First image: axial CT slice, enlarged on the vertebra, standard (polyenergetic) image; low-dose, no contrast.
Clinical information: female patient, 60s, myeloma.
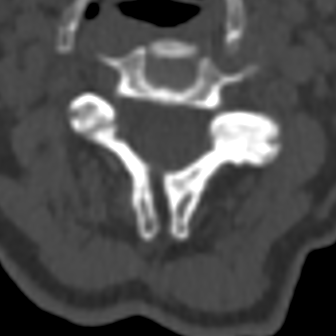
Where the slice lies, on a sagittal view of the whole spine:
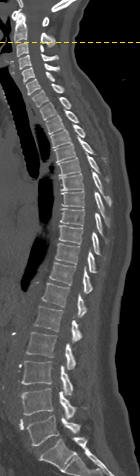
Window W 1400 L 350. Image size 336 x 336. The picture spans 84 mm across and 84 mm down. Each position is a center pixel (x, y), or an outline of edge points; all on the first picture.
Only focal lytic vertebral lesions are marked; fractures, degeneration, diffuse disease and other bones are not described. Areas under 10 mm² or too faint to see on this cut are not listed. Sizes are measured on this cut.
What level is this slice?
The slice cuts parts of C2 and C3.
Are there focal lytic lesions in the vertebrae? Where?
No focal lytic lesion is marked on this image.